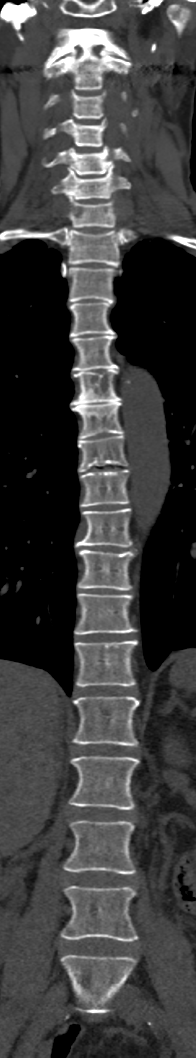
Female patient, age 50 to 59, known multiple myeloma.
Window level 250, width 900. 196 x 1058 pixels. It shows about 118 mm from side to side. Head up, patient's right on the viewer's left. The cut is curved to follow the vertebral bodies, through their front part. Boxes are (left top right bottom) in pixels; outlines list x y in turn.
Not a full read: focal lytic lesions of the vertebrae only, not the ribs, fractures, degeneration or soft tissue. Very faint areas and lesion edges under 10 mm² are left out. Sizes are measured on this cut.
Coronal CT reformat of the spine, conventional reconstruction; non-contrast, dual-layer spectral CT.
The image shows C1 to L5.
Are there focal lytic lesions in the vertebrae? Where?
0.7 x 0.6 cm lytic lesion, at (74 207 83 216). Lytic lesion, 1.2 x 0.6 cm, seen as 2 separate areas, of which the first was measured, (100 373 109 392) and (90 376 97 383); mean about 60 HU. 0.5 x 0.4 cm lytic lesion, at (90 417 96 424). 0.6 x 0.3 cm lytic lesion, at (102 417 107 426). 0.5 x 0.3 cm lytic lesion, at (92 449 96 456). Lytic lesion, 0.9 x 0.4 cm, at (100 481 106 495). 1.0 x 0.5 cm lytic lesion, at (102 520 109 535). Lytic lesion, 0.8 x 0.4 cm, seen as 2 separate areas, of which the first was measured, (94 559 100 571) and (110 567 117 576). 1.5 x 0.6 cm lytic lesion, at (101 708 110 732); mean about 80 HU. Lytic lesion, 0.5 x 0.4 cm, at (80 838 86 844). 0.8 x 0.5 cm lytic lesion, at (89 904 97 915). Lytic lesion, 1.0 x 0.6 cm, at (81 974 91 989); mean about 60 HU.
Total: twelve lytic lesions. The largest measures 1.5 x 0.6 cm.